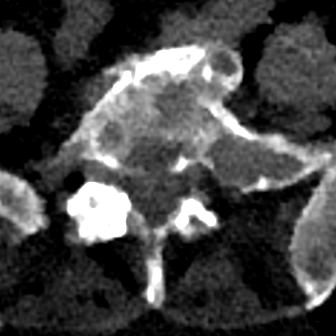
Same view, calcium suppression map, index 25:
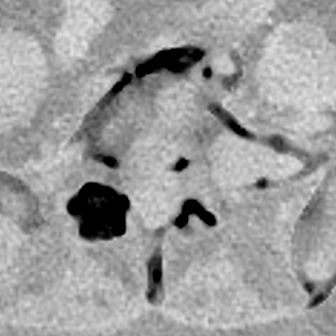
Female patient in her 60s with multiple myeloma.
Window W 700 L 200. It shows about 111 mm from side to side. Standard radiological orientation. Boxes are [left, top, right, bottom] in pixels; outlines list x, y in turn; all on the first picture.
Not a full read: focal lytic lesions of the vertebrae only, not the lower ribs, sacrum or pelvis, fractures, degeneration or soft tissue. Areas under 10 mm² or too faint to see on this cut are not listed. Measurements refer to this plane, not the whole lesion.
First image: transverse CT image centered on the spine, monoenergetic 40 keV image; low-dose technique without contrast.
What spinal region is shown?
Region: lumbar spine.
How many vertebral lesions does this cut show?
One osteolytic lesion.
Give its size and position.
Osteolytic lesion, 18 x 8 mm, at [128, 143, 181, 170].